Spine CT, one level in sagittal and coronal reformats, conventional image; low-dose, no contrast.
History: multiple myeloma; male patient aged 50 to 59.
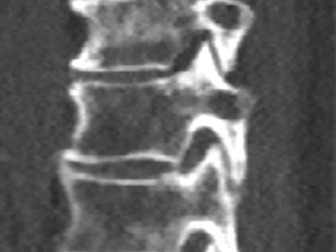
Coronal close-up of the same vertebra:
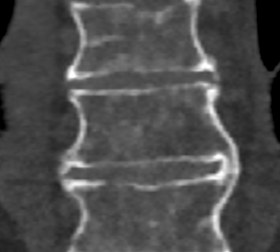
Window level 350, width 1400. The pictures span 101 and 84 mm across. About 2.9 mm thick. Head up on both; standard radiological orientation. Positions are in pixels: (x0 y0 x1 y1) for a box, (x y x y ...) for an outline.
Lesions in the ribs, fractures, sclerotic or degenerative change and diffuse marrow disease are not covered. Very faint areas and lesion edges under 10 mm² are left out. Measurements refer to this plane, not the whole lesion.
The pictures show the thoracic spine.
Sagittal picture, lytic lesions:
- 21 x 6 mm focal osteolytic lesion, outline (161 42 165 43 170 51 169 56 163 60 144 58 130 62 119 58 111 64 104 63 101 51 107 46 113 46 120 53 128 53 135 44 153 45).
- 31 x 19 mm focal osteolytic lesion, outline (148 87 174 100 173 111 184 118 168 142 157 140 125 154 99 154 94 149 85 149 86 135 98 125 99 105 119 105 125 94 121 89).
- 30 x 17 mm focal osteolytic lesion, outline (82 182 123 188 141 185 145 197 165 197 171 193 174 205 167 210 165 220 138 220 126 225 120 237 108 238 104 225 95 221 100 214 79 198 76 186).
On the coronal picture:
- 37 x 19 mm focal osteolytic lesion, outline (182 4 187 7 184 27 196 52 192 64 183 64 180 55 169 58 164 47 156 43 148 46 151 58 144 58 136 51 119 52 95 68 83 67 87 48 123 38 117 33 94 34 83 24 84 12 101 10 116 28 122 23 161 25).
- 28 x 18 mm focal osteolytic lesion, in 2 parts (size of the first), outline (144 94 154 96 153 100 158 102 152 119 122 119 121 125 134 128 130 132 113 133 108 138 111 145 108 153 98 160 87 160 87 150 96 141 87 136 86 106 82 103 84 96 104 96 107 100 105 103 110 105 125 96) and outline (176 106 197 107 203 123 217 133 226 146 208 149 203 154 174 154 132 160 143 146 141 138 145 134 144 126 174 133 184 124 185 117 182 114 170 114).
- Partly shown focal osteolytic lesion, outline (201 184 224 188 197 224 199 231 209 229 209 251 198 251 195 240 179 238 177 227 166 226 152 217 144 218 151 228 142 242 134 243 132 231 106 236 99 231 101 224 90 214 83 196 100 186 161 192 160 210 163 215 173 216 191 203 187 187).
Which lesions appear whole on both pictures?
The lesion at (101 42 170 64) (sagittal) is the one at (82 4 196 68) (coronal): 21 mm front to back, 34 mm side to side, 19 mm tall.